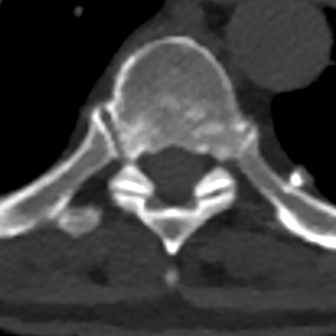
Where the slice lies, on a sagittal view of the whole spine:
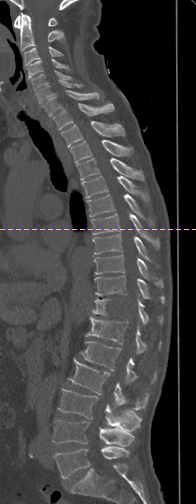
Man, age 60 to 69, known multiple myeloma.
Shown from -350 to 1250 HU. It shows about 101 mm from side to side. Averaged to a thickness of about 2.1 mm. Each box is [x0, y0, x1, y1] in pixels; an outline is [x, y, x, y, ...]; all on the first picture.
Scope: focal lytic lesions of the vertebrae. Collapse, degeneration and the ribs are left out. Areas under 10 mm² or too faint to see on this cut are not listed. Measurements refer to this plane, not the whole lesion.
Top picture: axial CT of the spine, zoomed in, monoenergetic 40 keV image; low-dose, no contrast.
Levels in the slice: T7 and T8.
Recorded lesions:
No lytic lesion is recorded on this cut.